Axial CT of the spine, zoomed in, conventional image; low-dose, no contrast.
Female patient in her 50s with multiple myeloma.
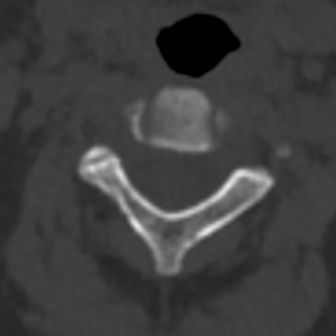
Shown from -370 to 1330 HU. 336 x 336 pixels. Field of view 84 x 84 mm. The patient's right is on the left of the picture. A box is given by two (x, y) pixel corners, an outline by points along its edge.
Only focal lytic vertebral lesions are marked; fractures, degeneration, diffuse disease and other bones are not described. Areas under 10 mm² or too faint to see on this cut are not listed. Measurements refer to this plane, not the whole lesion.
The slice cuts parts of C2 and C3.
Spine lesions on this image:
No lytic lesion was outlined on this cut.